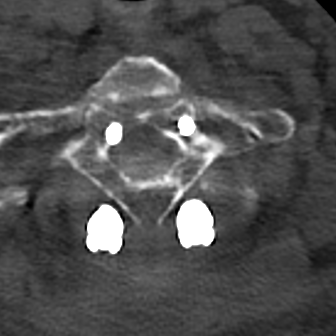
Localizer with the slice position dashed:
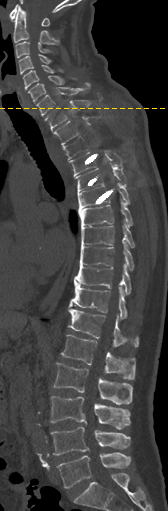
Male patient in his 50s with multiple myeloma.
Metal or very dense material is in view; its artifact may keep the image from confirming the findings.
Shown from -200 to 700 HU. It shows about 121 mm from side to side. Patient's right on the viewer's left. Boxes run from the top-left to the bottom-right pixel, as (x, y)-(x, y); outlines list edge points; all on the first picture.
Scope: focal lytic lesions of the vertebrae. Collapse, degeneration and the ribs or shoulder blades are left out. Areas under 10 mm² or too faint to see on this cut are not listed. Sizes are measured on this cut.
Top picture: axial CT slice, enlarged on the vertebra, conventional image; low-dose, no contrast.
The slice cuts parts of C7 and T1.
The vertebra's cross-section is at (56, 101)-(253, 223).
Lesions:
No lytic lesion was outlined on this cut.